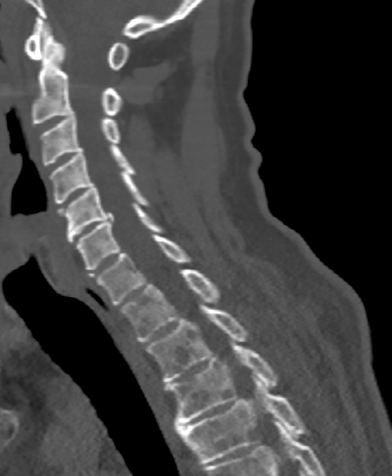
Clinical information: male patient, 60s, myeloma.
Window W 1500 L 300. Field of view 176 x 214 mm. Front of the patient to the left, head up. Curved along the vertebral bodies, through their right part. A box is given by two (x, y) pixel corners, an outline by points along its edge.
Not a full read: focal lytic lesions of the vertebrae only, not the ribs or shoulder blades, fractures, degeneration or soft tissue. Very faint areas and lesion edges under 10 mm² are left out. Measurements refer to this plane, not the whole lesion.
Spine CT, sagittal reformat, conventional reconstruction; non-contrast, dual-layer spectral CT.
Levels shown: C1 to T5.
Levels:
C1: (25, 20)-(128, 69); C2: (31, 30)-(122, 122); C3: (41, 114)-(119, 164); C4: (51, 146)-(132, 203); C5: (58, 173)-(147, 241); C6: (75, 203)-(160, 268); C7: (95, 234)-(187, 304); T1: (121, 270)-(217, 342); T2: (147, 306)-(245, 382); T3: (166, 343)-(276, 426); T4: (177, 379)-(304, 462); T5: (204, 421)-(326, 475)
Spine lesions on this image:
5 x 3 mm lytic lesion, at (138, 298)-(148, 304). 9 x 4 mm lytic lesion, at (139, 318)-(150, 336). 13 x 8 mm lytic lesion, outline (178, 346) (190, 347) (195, 352) (190, 353) (186, 364) (182, 366) (180, 371) (175, 372) (173, 367) (179, 364) (175, 360) (178, 356) (175, 349). Lytic lesion, 5 x 3 mm, at (186, 330)-(195, 336). 5 x 4 mm lytic lesion, at (179, 386)-(188, 395). 10 x 8 mm lytic lesion, at (192, 390)-(208, 409). 5 x 4 mm lytic lesion, at (222, 390)-(232, 399). 6 x 5 mm lytic lesion, at (215, 440)-(228, 450). 5 x 4 mm lytic lesion, at (232, 434)-(241, 443). Lytic lesion, 8 x 5 mm, at (246, 430)-(262, 441). Partly shown lytic lesion, at (216, 468)-(230, 475).
In all, eleven lytic lesions on this image.